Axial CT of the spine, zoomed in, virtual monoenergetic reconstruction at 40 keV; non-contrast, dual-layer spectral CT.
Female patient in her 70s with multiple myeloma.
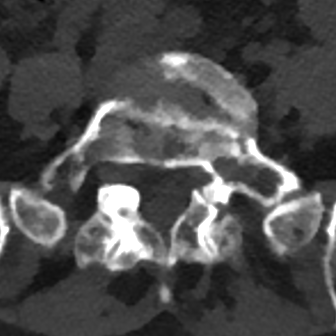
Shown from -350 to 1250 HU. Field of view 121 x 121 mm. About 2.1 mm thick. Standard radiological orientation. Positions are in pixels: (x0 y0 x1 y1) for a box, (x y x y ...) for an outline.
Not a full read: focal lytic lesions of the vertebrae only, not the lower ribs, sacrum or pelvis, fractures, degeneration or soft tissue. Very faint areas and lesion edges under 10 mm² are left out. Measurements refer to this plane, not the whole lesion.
The slice lies in the lumbar spine.
Vertebra: (43 101 298 270).
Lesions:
- 9 x 6 mm focal lytic lesion, at (162 138 184 155).